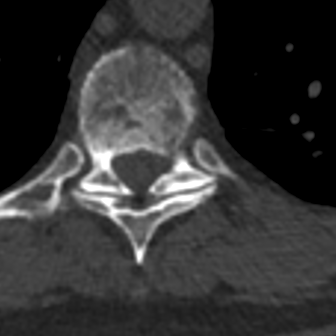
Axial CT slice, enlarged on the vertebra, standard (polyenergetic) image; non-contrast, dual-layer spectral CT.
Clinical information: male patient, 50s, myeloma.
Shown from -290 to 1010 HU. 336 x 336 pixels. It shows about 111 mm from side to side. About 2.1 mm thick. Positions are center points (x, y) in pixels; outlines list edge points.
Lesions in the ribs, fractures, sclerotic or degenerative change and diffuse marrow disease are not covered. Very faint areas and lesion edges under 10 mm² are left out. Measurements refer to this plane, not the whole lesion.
Region: thoracic spine.
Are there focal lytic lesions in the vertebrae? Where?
| Finding | Size | Location |
|---|---|---|
| focal lytic lesion | 8 by 2 mm | center (113, 111) |